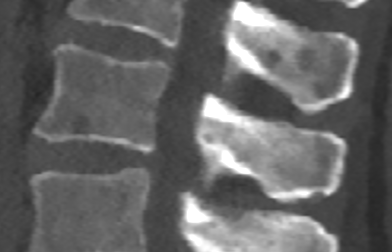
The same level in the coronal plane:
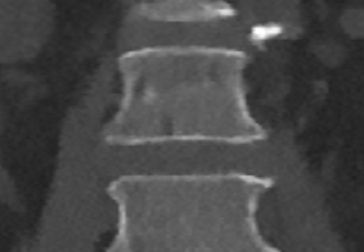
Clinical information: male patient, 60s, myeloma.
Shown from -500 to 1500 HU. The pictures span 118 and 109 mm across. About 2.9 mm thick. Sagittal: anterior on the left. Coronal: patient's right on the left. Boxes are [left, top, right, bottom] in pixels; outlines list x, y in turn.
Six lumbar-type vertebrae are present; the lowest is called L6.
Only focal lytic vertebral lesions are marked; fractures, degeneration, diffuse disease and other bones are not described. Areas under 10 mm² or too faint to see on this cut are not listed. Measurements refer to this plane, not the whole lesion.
Sagittal and coronal CT close-ups of one vertebra, monoenergetic 40 keV image; low-dose technique without contrast.
Lumbar spine.
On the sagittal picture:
- 6 x 5 mm focal lytic lesion, at [73, 116, 88, 133].
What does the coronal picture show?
9 x 4 mm focal lytic lesion, at [132, 76, 145, 103].
6 x 3 mm focal lytic lesion, at [161, 116, 172, 134].
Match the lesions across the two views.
The lesion at [73, 116, 88, 133] (sagittal) is the one at [161, 116, 172, 134] (coronal): 5 mm front to back, 3 mm side to side, 6 mm tall.